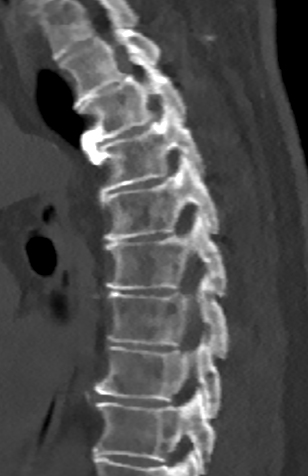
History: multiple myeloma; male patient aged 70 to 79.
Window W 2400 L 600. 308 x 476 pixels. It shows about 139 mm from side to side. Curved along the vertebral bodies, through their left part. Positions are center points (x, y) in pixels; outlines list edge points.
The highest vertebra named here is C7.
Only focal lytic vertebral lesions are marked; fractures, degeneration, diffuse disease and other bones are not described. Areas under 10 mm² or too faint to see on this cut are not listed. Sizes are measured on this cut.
Sagittal CT reformat of the spine, 40 keV virtual monoenergetic image; low-dose technique without contrast.
Vertebrae in view: C7 to T10.
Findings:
- Focal osteolytic lesion, 0.7 x 0.5 cm, at center (55, 19).
- Focal osteolytic lesion, 0.5 x 0.4 cm, at center (121, 98).
- Focal osteolytic lesion, 1.2 x 0.7 cm, at center (132, 162).
- Focal osteolytic lesion, 1.8 x 1.2 cm, outline (122, 198) (128, 202) (135, 201) (140, 206) (148, 204) (142, 200) (142, 198) (144, 198) (149, 203) (147, 205) (149, 224) (142, 226) (139, 229) (132, 229) (131, 226) (133, 221) (141, 215) (143, 210) (130, 205) (125, 209) (123, 208) (120, 204) (120, 199).
- Focal osteolytic lesion, 1.6 x 1.0 cm, at center (145, 267).
- Focal osteolytic lesion, 0.7 x 0.6 cm, seen as 2 separate areas, of which the first was measured, center (150, 333) and center (152, 310).
- Focal osteolytic lesion, 0.6 x 0.5 cm, at center (170, 308).
- Focal osteolytic lesion, 1.0 x 0.7 cm, at center (152, 370).
- Focal osteolytic lesion, 0.5 x 0.4 cm, at center (167, 432).